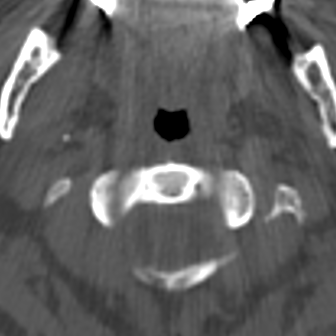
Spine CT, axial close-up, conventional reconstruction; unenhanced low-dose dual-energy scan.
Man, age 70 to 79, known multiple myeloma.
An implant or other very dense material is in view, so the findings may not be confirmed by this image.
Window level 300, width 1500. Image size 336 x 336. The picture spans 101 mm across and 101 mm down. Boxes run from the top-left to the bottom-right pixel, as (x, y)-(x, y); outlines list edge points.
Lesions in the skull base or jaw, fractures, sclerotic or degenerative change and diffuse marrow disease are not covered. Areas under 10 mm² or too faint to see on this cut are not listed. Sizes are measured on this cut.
The slice cuts parts of C1 and C2.
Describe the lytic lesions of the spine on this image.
No lytic lesion was outlined on this cut.